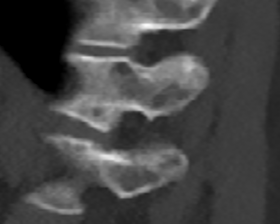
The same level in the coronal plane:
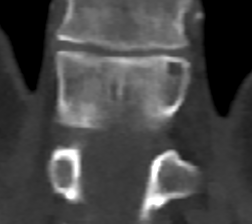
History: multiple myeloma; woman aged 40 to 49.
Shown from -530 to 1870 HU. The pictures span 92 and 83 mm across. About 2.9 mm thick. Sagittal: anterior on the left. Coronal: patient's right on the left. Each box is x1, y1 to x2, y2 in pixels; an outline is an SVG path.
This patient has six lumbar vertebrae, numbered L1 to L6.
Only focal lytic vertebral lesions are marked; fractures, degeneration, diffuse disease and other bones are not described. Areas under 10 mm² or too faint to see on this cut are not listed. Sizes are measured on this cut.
Spine CT, one level in sagittal and coronal reformats, virtual monoenergetic reconstruction at 40 keV; low-dose technique without contrast.
The pictures show the thoracic and lumbar spine.
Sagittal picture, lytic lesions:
Lytic lesion, 8 mm, at x1=112 y1=62 x2=132 y2=75.
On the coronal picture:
Lytic lesion, 6 mm, at x1=168 y1=62 x2=180 y2=76.
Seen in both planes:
Sagittal x1=112 y1=62 x2=132 y2=75 matches coronal x1=168 y1=62 x2=180 y2=76; AP 7 mm, transverse 4 mm, craniocaudal 5 mm.